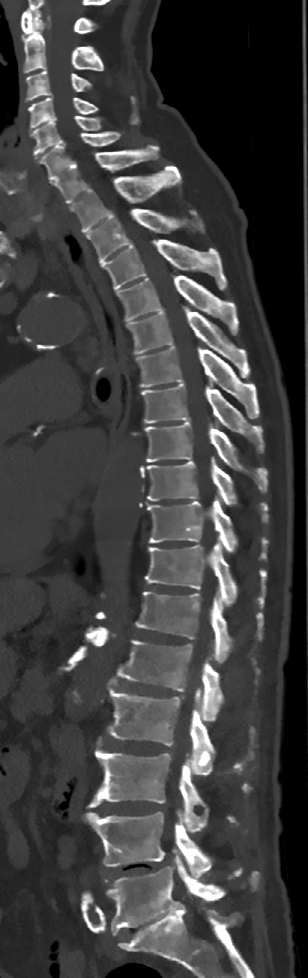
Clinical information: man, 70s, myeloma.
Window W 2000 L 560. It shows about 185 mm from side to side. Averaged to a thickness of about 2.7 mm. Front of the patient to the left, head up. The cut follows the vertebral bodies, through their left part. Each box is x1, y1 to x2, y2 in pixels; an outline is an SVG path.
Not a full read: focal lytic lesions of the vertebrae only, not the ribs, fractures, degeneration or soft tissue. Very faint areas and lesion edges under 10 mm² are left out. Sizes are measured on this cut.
Spine CT, sagittal reformat, 40 keV virtual monoenergetic image; unenhanced low-dose dual-energy scan.
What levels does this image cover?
The image shows C1 to L5.
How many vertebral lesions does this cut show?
Two lytic lesions.
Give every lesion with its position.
Lytic lesion, 4 by 3 mm, at x1=40 y1=131 x2=45 y2=137.
Lytic lesion, 5 by 4 mm, at x1=195 y1=807 x2=202 y2=814.